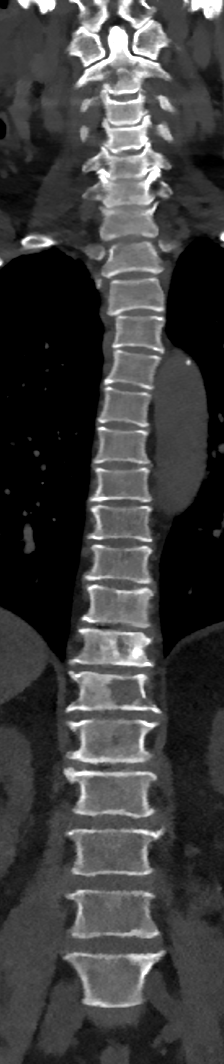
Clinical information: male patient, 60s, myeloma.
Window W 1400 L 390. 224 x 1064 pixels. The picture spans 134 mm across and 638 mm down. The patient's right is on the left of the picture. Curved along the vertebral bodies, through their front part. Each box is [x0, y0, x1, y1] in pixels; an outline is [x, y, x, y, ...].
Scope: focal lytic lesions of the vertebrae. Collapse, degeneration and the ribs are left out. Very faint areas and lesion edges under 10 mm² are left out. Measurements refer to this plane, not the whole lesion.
Coronal reconstruction of a spine CT, 40 keV virtual monoenergetic image; low-dose, no contrast.
Vertebrae in view: C1 to L5.
Levels:
C1: [69, 20, 167, 65]; C2: [78, 26, 170, 94]; C3: [82, 91, 171, 124]; C4: [80, 116, 171, 152]; C5: [82, 143, 170, 179]; C6: [83, 170, 172, 207]; C7: [100, 205, 157, 239]; T1: [102, 241, 162, 276]; T2: [108, 278, 164, 314]; T3: [113, 316, 164, 351]; T4: [105, 351, 159, 388]; T5: [98, 387, 151, 426]; T6: [95, 427, 149, 463]; T7: [92, 468, 151, 502]; T8: [89, 506, 151, 540]; T9: [85, 544, 152, 582]; T10: [82, 585, 152, 627]; T11: [71, 628, 153, 666]; T12: [66, 672, 160, 712]; L1: [66, 720, 156, 762]; L2: [64, 769, 156, 817]; L3: [66, 829, 161, 875]; L4: [69, 890, 159, 937]; L5: [64, 952, 162, 1006]
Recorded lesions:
Focal osteolytic lesion, 1.2 x 0.8 cm, at [103, 65, 117, 84].
Focal osteolytic lesion, 0.9 x 0.6 cm, at [118, 637, 128, 650].
Focal osteolytic lesion, 2.6 x 1.5 cm, outline [113, 680, 135, 680, 138, 685, 140, 697, 142, 699, 146, 699, 148, 703, 142, 703, 139, 697, 130, 703, 117, 704, 116, 700, 113, 699, 111, 689, 108, 687, 113, 682].
Focal osteolytic lesion, 0.6 x 0.4 cm, at [113, 736, 119, 743].